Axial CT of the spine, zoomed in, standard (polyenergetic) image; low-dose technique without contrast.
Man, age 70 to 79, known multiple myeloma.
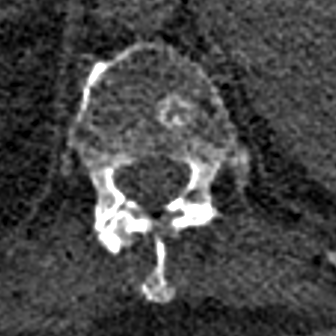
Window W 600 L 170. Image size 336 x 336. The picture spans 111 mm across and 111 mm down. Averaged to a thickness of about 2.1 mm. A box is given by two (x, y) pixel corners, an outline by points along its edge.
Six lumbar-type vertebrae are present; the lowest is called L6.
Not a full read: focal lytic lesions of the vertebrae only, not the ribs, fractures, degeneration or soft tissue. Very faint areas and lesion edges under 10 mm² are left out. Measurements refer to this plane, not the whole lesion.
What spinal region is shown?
The slice lies in the thoracic spine.
Levels in the slice: T11 and T12.
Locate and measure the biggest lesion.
Focal osteolytic lesion, 8 mm, at (164, 69)-(186, 90).
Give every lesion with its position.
- Focal osteolytic lesion, 4 mm, at (75, 128)-(88, 139).
- Focal osteolytic lesion, 8 mm, at (164, 69)-(186, 90).
- Focal osteolytic lesion, 6 mm, at (199, 98)-(213, 115).